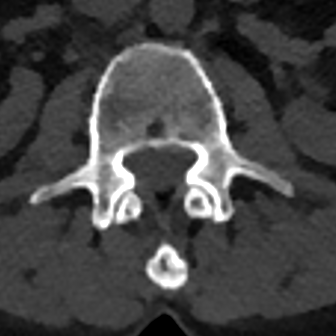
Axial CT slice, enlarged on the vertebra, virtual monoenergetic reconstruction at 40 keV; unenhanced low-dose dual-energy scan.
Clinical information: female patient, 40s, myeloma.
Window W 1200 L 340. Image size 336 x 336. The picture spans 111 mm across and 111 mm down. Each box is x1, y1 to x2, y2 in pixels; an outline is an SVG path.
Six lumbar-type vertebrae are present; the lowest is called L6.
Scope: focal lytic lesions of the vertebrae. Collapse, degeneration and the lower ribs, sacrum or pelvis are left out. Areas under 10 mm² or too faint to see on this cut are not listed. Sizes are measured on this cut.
Lumbar spine.
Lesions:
0.7 x 0.6 cm focal lytic lesion, at x1=146 y1=118 x2=163 y2=137.
In all, one focal lytic lesion on this image.